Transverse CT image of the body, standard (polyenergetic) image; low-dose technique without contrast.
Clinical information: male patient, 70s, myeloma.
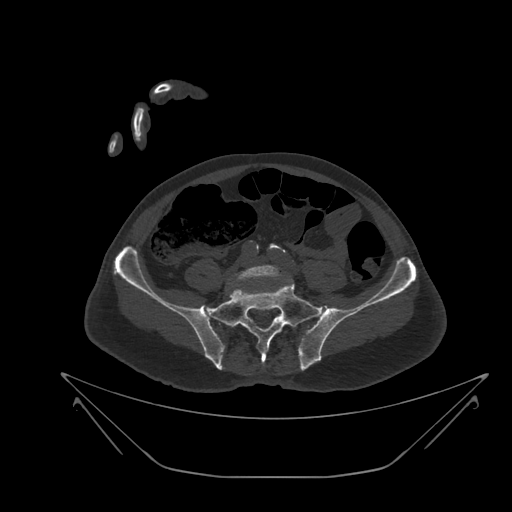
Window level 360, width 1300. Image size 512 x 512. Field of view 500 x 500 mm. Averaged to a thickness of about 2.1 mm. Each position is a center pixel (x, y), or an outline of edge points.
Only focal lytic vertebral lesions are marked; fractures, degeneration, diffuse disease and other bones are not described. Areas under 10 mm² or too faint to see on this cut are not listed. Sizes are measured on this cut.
Region: lumbar spine.
Recorded lesions:
No focal lytic lesion is marked on this image.